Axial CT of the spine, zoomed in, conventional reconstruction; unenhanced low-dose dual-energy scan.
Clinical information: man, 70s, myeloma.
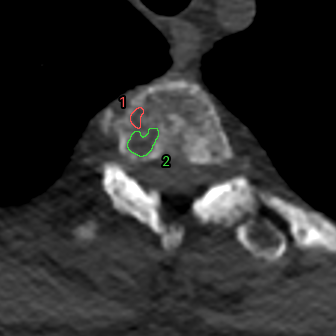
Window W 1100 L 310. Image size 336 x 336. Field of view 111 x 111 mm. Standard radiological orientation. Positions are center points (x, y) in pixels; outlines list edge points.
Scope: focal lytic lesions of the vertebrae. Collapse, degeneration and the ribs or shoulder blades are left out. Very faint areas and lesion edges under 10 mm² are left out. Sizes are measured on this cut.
Region: thoracic spine.
The slice cuts parts of T2 and T3.
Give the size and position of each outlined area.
1. Focal lytic lesion, 6 by 4 mm, at center (136, 117).
2. Focal lytic lesion, 11 by 8 mm, at center (142, 142).